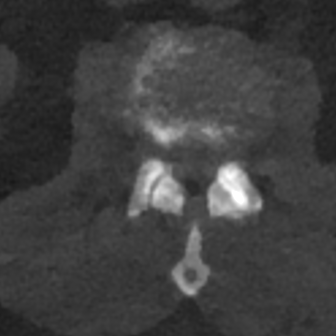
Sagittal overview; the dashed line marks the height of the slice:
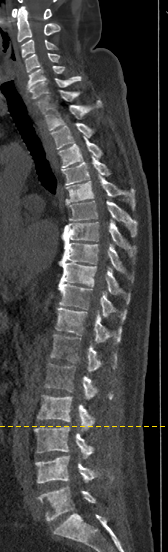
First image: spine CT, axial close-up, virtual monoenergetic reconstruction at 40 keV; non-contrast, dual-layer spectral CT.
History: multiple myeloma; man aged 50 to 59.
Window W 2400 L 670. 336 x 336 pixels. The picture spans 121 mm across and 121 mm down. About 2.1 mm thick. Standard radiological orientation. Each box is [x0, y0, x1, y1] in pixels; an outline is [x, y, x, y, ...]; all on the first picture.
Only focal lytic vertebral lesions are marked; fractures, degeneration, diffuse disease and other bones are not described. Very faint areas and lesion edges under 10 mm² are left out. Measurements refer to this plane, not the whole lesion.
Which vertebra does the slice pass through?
The slice cuts parts of L2 and L3.
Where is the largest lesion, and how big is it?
0.5 x 0.4 cm lytic lesion, at [185, 270, 195, 280].